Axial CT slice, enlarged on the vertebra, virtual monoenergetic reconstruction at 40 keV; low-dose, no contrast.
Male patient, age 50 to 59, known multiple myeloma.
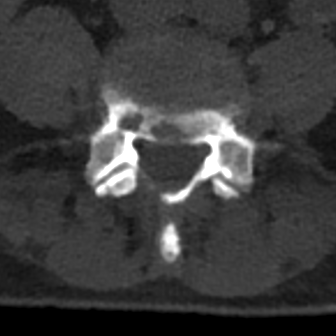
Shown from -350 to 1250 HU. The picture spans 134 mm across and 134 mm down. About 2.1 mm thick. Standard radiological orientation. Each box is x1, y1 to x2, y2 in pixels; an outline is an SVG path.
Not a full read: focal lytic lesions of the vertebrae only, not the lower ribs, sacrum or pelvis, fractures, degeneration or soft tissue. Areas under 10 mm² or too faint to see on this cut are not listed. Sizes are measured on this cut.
Lumbar spine.
Vertebra: x1=86 y1=90 x2=257 y2=202.
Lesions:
| Label | Size on this cut | Position |
|---|---|---|
| lytic lesion | 14 by 7 mm | seen as 2 separate areas, of which the first was measured, x1=151 y1=123 x2=186 y2=139 and x1=119 y1=113 x2=143 y2=131 |